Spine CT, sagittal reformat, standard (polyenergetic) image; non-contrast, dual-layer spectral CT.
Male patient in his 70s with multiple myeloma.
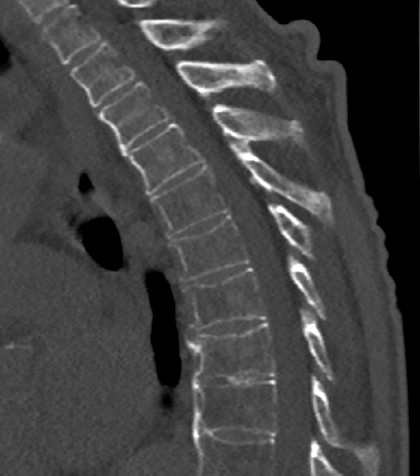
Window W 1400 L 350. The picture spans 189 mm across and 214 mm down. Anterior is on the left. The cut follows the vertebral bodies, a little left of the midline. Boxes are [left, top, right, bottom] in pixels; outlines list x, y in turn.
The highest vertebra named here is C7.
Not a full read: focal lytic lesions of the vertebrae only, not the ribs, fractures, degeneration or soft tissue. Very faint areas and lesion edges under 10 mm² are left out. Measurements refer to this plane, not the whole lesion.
Levels shown: C7 to T10.
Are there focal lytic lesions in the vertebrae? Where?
| Finding | Size | Location |
|---|---|---|
| lytic lesion | 9 by 4 mm | [142, 150, 157, 163] |
| lytic lesion | 13 by 9 mm | [198, 291, 225, 311] |
| lytic lesion | 8 by 5 mm | [212, 351, 226, 363] |
| lytic lesion | 18 by 13 mm | seen as 2 separate areas, of which the first was measured, [203, 387, 233, 425] and [220, 454, 241, 475] |